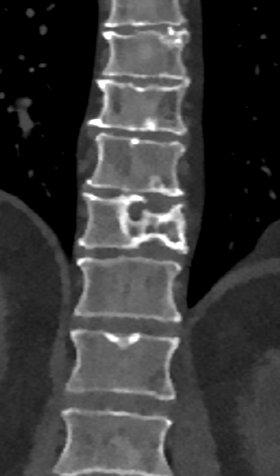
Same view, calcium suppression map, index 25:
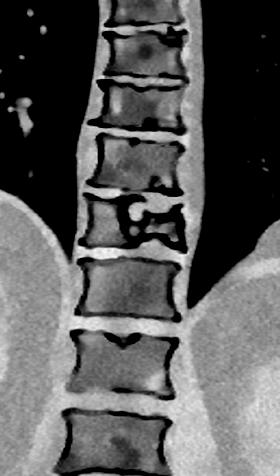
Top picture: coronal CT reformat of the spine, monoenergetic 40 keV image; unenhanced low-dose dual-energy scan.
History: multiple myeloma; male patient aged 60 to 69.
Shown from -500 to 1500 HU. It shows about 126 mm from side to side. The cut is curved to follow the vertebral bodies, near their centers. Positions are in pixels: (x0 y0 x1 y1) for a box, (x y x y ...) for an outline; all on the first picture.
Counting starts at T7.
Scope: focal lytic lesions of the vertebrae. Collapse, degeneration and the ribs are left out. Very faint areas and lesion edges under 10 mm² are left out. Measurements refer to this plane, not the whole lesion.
Vertebrae in view: T7 to L2.
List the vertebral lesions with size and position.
| Finding | Size | Location |
|---|---|---|
| focal osteolytic lesion | 11 x 4 mm | (113 88 121 112) |
| focal osteolytic lesion | 13 x 9 mm | (156 92 175 116) |
| focal osteolytic lesion | 10 x 6 mm | (118 154 130 175) |
| focal osteolytic lesion | 10 x 7 mm | (148 369 164 390) |